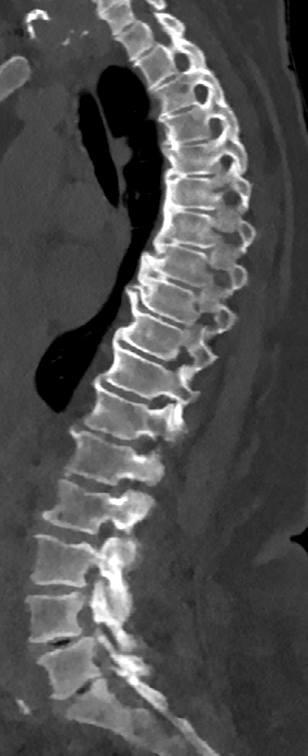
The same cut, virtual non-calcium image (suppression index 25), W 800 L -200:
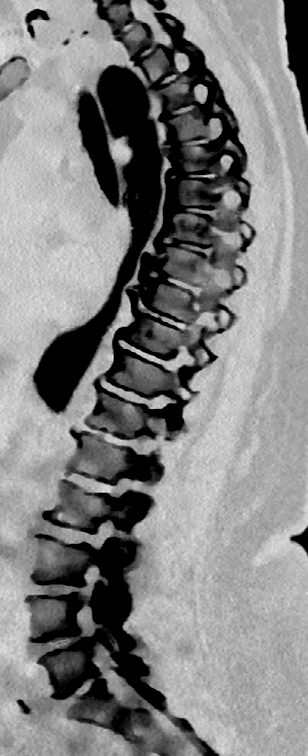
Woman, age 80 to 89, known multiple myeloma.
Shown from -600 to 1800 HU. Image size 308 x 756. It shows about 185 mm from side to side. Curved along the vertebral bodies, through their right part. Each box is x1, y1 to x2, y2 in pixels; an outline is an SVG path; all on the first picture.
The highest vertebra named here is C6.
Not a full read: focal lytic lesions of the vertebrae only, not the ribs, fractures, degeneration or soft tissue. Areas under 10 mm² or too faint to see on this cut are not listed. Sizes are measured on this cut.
First image: sagittal CT reformat of the spine, virtual monoenergetic reconstruction at 40 keV; non-contrast, dual-layer spectral CT.
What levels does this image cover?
Vertebrae in view: C6 to L5.
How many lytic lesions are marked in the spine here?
Two lytic lesions.
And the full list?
- 6 by 4 mm lytic lesion, at x1=180 y1=85 x2=187 y2=92.
- 7 by 5 mm lytic lesion, at x1=180 y1=389 x2=190 y2=398.